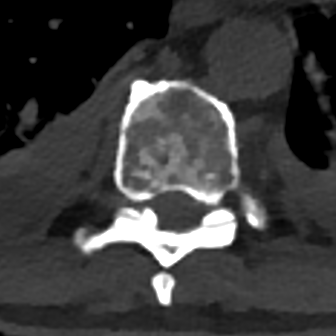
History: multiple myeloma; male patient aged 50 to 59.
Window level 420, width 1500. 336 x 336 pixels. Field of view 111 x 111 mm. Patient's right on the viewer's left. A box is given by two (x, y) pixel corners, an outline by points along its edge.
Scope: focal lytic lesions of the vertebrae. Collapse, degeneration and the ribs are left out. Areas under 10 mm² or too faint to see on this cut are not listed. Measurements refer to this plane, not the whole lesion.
Spine CT, axial close-up, 40 keV virtual monoenergetic image; low-dose, no contrast.
The slice lies in the thoracic spine.
Findings:
[{"label": "focal lytic lesion", "size": "39 x 33 mm", "location": "outline (172, 90) (190, 90) (204, 104) (211, 105) (213, 121) (225, 123) (227, 132) (222, 148) (231, 161) (229, 184) (220, 182) (219, 173) (206, 171) (206, 151) (217, 142) (210, 135) (200, 135) (199, 157) (191, 161) (178, 132) (161, 135) (152, 143) (140, 142) (139, 163) (147, 168) (135, 167) (131, 174) (143, 179) (147, 186) (137, 190) (123, 184) (128, 131) (133, 124) (146, 119) (166, 124) (168, 119) (157, 103)"}]